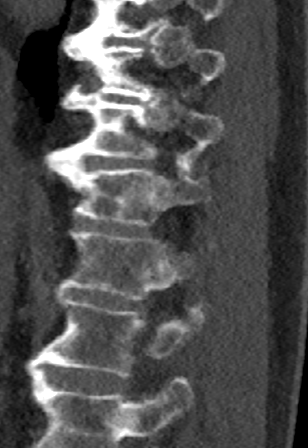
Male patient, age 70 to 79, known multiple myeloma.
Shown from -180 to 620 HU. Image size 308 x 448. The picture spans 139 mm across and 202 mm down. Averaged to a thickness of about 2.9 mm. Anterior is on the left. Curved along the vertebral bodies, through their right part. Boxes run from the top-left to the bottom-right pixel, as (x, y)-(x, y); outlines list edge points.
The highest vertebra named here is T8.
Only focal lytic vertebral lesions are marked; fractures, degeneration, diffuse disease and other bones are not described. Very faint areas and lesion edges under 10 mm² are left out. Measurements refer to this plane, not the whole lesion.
Spine CT, sagittal reformat, 80 keV virtual monoenergetic image; low-dose technique without contrast.
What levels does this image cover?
Levels shown: T8 to L2.
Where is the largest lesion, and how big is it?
2.0 x 1.2 cm focal lytic lesion, in 2 parts (size of the first), (68, 397)-(105, 431) and (72, 435)-(103, 447).
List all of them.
0.9 x 0.7 cm focal lytic lesion, at (94, 199)-(112, 214).
2.0 x 1.2 cm focal lytic lesion, in 2 parts (size of the first), (68, 397)-(105, 431) and (72, 435)-(103, 447).